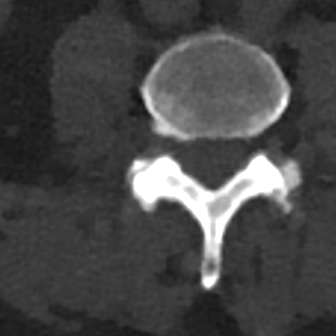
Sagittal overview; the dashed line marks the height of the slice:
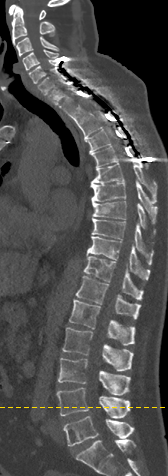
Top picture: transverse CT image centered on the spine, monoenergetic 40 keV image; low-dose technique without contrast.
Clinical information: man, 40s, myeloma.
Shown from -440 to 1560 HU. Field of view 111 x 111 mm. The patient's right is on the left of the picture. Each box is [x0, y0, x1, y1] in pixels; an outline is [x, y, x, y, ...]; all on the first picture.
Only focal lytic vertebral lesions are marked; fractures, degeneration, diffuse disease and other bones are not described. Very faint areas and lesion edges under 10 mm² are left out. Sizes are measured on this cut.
Levels in the slice: L4 and L5.
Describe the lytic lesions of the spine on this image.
No focal lytic lesion is marked on this image.